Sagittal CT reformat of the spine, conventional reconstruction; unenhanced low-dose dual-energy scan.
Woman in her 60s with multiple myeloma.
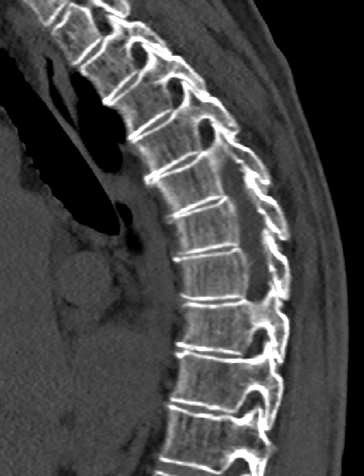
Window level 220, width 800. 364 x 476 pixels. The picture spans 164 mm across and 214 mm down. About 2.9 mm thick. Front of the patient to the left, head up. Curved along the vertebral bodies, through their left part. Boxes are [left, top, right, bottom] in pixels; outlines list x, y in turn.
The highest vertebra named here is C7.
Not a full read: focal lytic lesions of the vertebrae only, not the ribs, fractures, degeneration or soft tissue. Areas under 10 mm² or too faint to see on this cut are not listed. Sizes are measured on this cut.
The image shows C7 to T10.
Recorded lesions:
- 1.4 x 0.6 cm osteolytic lesion, at [59, 26, 80, 55].
- 0.7 x 0.5 cm osteolytic lesion, in 2 parts (size of the first), [106, 71, 117, 85] and [96, 59, 106, 67].
- 0.7 x 0.3 cm osteolytic lesion, at [193, 378, 202, 391].
- 0.9 x 0.7 cm osteolytic lesion, at [213, 364, 228, 380].
- 1.7 x 1.2 cm osteolytic lesion, in 2 parts (size of the first), outline [220, 422, 229, 426, 229, 429, 225, 431, 227, 434, 226, 439, 231, 443, 239, 443, 243, 446, 235, 447, 231, 445, 225, 449, 221, 449, 218, 445, 207, 447, 207, 438, 211, 432, 214, 434, 220, 432] and [196, 432, 204, 448].